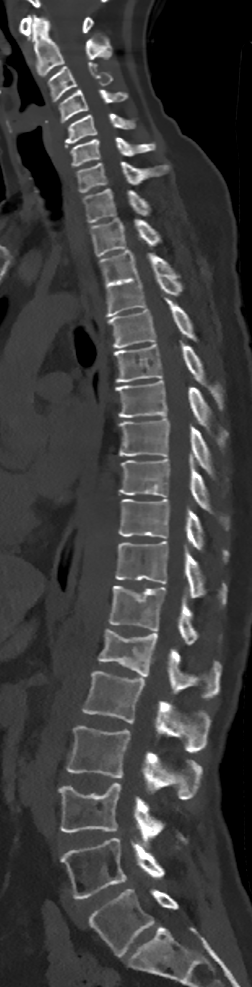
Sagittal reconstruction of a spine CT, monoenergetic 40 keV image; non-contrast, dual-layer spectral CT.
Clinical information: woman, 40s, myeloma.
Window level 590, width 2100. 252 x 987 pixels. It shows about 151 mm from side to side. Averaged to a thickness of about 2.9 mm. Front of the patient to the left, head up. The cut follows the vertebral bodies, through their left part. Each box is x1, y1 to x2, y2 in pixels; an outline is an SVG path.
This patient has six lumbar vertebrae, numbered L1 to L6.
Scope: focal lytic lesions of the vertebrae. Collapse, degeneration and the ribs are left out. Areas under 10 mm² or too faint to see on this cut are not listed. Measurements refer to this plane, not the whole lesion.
The image shows C1 to L6.
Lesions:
- 7 by 4 mm focal lytic lesion, at x1=75 y1=96 x2=83 y2=105.
- 6 by 4 mm focal lytic lesion, at x1=110 y1=223 x2=117 y2=230.
- 7 by 4 mm focal lytic lesion, at x1=107 y1=267 x2=115 y2=278.
- 5 by 3 mm focal lytic lesion, at x1=96 y1=802 x2=101 y2=809.
- 11 by 7 mm focal lytic lesion, at x1=70 y1=861 x2=81 y2=876.
- 8 by 5 mm focal lytic lesion, at x1=76 y1=881 x2=85 y2=891.
- 15 by 6 mm focal lytic lesion, at x1=107 y1=852 x2=116 y2=876.